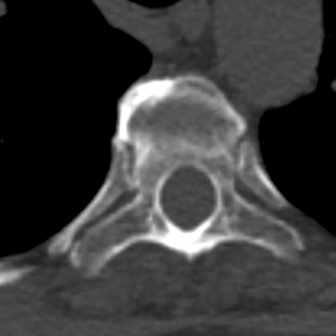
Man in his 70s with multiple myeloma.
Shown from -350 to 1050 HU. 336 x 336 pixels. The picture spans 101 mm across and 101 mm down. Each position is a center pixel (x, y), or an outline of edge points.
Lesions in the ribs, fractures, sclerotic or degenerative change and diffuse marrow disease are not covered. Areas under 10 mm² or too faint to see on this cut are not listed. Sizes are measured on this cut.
Axial CT slice, enlarged on the vertebra, standard (polyenergetic) image; unenhanced low-dose dual-energy scan.
Region: thoracic spine.
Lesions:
No lytic lesion is recorded on this cut.